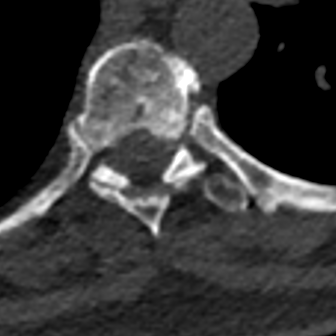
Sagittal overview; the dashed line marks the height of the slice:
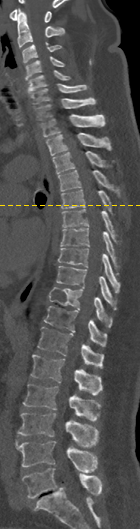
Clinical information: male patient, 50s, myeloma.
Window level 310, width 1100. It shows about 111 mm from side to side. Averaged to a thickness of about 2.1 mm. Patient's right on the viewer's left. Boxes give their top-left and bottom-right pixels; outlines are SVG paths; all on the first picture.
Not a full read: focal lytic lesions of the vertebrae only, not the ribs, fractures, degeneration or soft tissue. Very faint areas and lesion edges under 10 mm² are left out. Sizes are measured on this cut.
First image: axial CT slice, enlarged on the vertebra, conventional reconstruction; low-dose, no contrast.
Levels in the slice: T5 and T6.
The vertebra's cross-section is at x1=77 y1=40 x2=198 y2=233.
Findings:
1.2 x 0.6 cm lytic lesion, outline M132 49L138 56L134 63L127 65L130 81L125 83L116 71L122 67L127 59L126 55Z.
Summary: one lytic lesion.